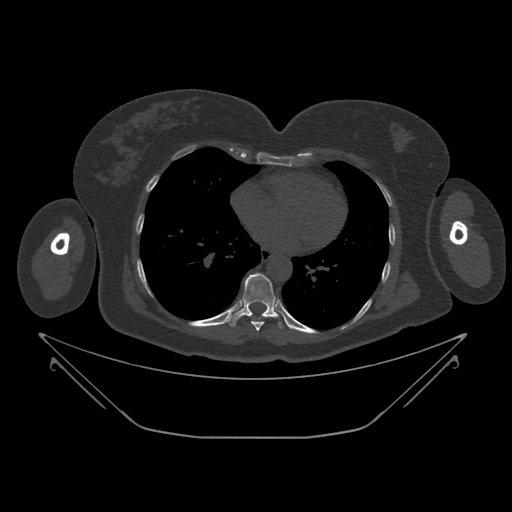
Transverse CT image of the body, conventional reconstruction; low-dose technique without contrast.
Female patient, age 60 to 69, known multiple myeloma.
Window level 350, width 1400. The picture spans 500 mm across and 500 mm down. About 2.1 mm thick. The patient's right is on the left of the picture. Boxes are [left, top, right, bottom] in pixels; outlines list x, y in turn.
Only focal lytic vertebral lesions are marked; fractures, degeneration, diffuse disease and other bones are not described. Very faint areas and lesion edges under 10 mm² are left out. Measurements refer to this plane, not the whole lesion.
Thoracic spine.
Vertebra: [228, 274, 277, 325].
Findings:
No focal lytic lesion is marked on this image.